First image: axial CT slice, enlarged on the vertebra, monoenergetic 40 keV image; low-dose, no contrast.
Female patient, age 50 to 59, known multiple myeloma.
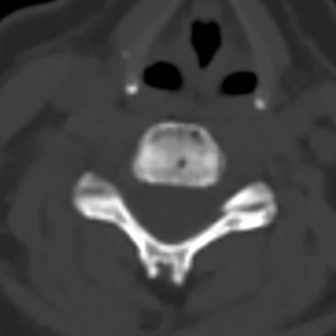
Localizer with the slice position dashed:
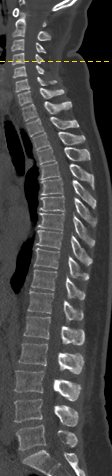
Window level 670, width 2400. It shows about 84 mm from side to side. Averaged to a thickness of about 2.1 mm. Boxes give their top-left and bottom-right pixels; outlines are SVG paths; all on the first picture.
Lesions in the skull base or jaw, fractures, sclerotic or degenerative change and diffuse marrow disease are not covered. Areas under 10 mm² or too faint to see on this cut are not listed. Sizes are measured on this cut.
Levels in the slice: C4 and C5.
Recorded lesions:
No focal lytic lesion is marked on this image.